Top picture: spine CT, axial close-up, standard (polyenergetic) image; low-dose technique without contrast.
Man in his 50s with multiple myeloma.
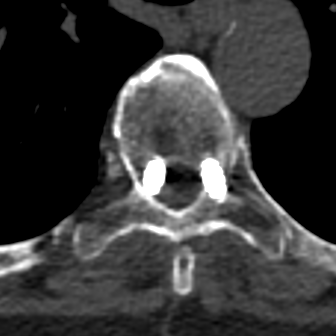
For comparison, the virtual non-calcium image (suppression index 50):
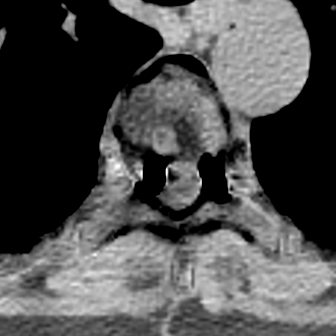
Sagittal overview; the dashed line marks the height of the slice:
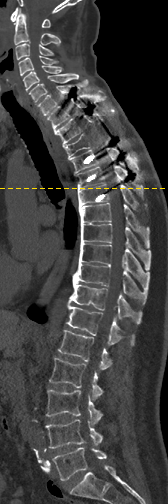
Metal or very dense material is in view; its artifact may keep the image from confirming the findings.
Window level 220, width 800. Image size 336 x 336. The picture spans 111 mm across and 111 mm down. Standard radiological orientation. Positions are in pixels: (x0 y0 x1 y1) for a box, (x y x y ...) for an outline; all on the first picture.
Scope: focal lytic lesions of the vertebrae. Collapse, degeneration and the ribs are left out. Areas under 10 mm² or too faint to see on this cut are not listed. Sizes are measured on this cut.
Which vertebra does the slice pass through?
The slice cuts parts of T5 and T6.
T6 lies at (73 62 285 258).
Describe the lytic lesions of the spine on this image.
No focal lytic lesion is marked on this image.